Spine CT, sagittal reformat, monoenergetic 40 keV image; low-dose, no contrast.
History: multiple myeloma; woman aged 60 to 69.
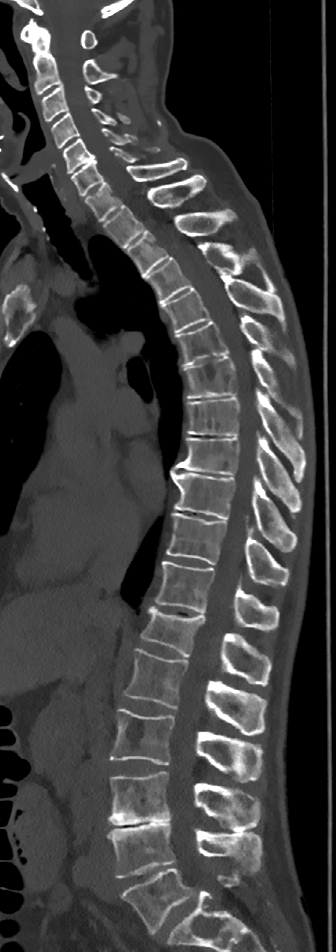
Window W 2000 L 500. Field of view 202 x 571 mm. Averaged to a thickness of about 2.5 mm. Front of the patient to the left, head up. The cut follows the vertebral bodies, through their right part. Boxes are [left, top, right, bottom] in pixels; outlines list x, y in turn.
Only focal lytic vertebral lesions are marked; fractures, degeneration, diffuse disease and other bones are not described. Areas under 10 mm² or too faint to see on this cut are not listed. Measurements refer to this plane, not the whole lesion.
The image shows C1 to L5.
Levels:
C1: [20, 19, 96, 48]
C2: [31, 24, 116, 93]
C3: [41, 85, 101, 121]
C4: [52, 108, 129, 146]
C5: [63, 128, 135, 172]
C6: [71, 147, 158, 196]
C7: [85, 158, 186, 221]
T1: [103, 175, 205, 247]
T2: [126, 209, 235, 276]
T3: [147, 243, 273, 303]
T4: [162, 273, 284, 332]
T5: [178, 315, 293, 365]
T6: [186, 350, 301, 436]
T7: [188, 391, 305, 481]
T8: [176, 437, 301, 512]
T9: [171, 471, 297, 551]
T10: [166, 514, 288, 584]
T11: [155, 561, 279, 629]
T12: [142, 607, 270, 685]
L1: [124, 649, 266, 734]
L2: [110, 709, 262, 781]
L3: [110, 772, 259, 830]
L4: [108, 821, 261, 876]
L5: [122, 869, 232, 933]
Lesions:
| Finding | Size | Location |
|---|---|---|
| lytic lesion | 5 x 3 mm | [39, 64, 44, 71] |
| lytic lesion | 7 x 3 mm | [78, 179, 87, 188] |
| lytic lesion | 9 x 4 mm | [144, 240, 156, 248] |
| lytic lesion | 17 x 8 mm | [208, 250, 231, 266] |
| lytic lesion | 10 x 5 mm | [193, 347, 209, 355] |
| lytic lesion | 11 x 3 mm | [210, 326, 216, 343] |
| lytic lesion | 12 x 10 mm | [198, 363, 215, 380] |
| lytic lesion | 5 x 4 mm | [223, 376, 229, 382] |
| lytic lesion | 7 x 3 mm | [193, 407, 197, 418] |
| lytic lesion | 9 x 3 mm | [167, 571, 178, 583] |
| lytic lesion | 20 x 11 mm | [126, 718, 143, 751] |
| lytic lesion | 11 x 7 mm | [219, 747, 230, 763] |
| lytic lesion | 5 x 3 mm | seen as 2 separate areas, of which the first was measured, [134, 781, 139, 788] and [135, 788, 145, 793] |